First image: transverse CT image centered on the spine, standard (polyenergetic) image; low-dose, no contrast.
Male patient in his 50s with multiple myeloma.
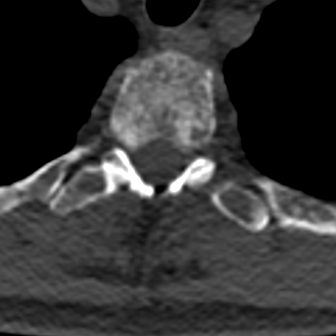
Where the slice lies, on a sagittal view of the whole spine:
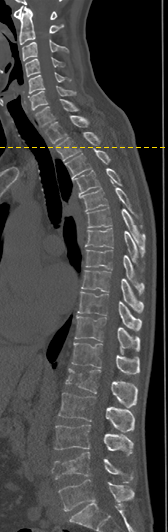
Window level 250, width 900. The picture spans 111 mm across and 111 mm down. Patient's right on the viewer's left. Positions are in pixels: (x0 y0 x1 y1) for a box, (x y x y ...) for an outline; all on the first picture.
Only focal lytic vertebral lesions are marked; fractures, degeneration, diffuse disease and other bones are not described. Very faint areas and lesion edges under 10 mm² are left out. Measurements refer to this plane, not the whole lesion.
Levels in the slice: T2 and T3.
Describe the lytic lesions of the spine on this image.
| Finding | Size | Location |
|---|---|---|
| osteolytic lesion | 6 by 4 mm | (191 129 206 142) |
| osteolytic lesion | 8 by 5 mm | (79 176 103 192) |
| osteolytic lesion | 12 by 7 mm | (221 190 248 220) |